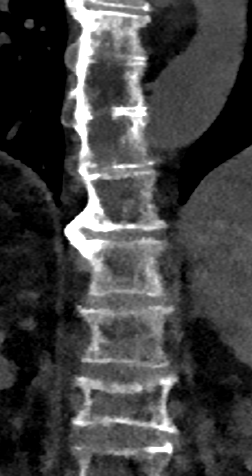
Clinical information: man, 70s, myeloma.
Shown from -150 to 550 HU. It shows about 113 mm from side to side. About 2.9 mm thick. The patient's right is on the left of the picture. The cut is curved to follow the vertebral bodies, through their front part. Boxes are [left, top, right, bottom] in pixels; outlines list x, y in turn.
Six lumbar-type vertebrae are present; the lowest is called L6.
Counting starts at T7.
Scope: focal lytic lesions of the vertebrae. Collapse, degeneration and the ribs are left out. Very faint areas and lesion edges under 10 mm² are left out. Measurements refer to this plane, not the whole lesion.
Spine CT, coronal reformat, monoenergetic 40 keV image; non-contrast, dual-layer spectral CT.
Levels shown: T7 to L3.
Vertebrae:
T7: [82, 0, 148, 9]
T8: [70, 0, 148, 59]
T9: [73, 61, 144, 163]
T10: [77, 112, 150, 170]
T11: [67, 172, 162, 230]
T12: [66, 230, 161, 295]
L1: [81, 307, 169, 367]
L2: [75, 378, 174, 431]
L3: [75, 446, 170, 475]
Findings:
0.6 x 0.4 cm lytic lesion, at [103, 32, 113, 45]. Lytic lesion, 4.5 x 1.8 cm, outline [96, 64, 122, 67, 124, 98, 120, 104, 111, 106, 111, 118, 121, 121, 126, 128, 120, 136, 123, 157, 116, 155, 99, 163, 91, 161, 93, 153, 88, 147, 88, 124, 95, 118, 91, 111, 97, 94, 91, 92, 86, 83, 88, 67]. 2.0 x 1.6 cm lytic lesion, at [95, 179, 132, 220]. Lytic lesion, 1.8 x 0.6 cm, at [104, 262, 141, 276]. 1.5 x 0.7 cm lytic lesion, at [100, 322, 131, 338]. Lytic lesion, 0.8 x 0.4 cm, seen as 2 separate areas, of which the first was measured, [134, 413, 151, 421] and [129, 399, 145, 405]. Lytic lesion, partly visible, at [125, 459, 139, 475].
Summary: seven lytic lesions.